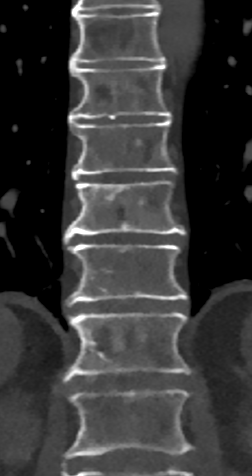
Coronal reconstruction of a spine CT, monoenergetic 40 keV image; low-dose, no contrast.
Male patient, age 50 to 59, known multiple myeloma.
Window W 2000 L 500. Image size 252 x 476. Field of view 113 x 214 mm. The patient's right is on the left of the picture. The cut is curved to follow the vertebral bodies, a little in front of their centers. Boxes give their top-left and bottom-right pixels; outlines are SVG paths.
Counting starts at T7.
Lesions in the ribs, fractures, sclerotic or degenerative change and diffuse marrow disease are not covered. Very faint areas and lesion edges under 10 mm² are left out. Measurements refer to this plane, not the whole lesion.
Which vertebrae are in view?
Levels shown: T7 to L3.
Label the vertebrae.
T7: x1=74 y1=0 x2=157 y2=10; T8: x1=72 y1=12 x2=164 y2=62; T9: x1=72 y1=65 x2=168 y2=117; T10: x1=72 y1=121 x2=175 y2=176; T11: x1=65 y1=181 x2=185 y2=237; T12: x1=67 y1=245 x2=186 y2=304; L1: x1=64 y1=313 x2=190 y2=380; L2: x1=65 y1=389 x2=191 y2=457; L3: x1=63 y1=471 x2=192 y2=475
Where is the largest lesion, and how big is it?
2.1 x 1.3 cm focal lytic lesion, at x1=87 y1=20 x2=132 y2=51.
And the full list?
2.1 x 1.3 cm focal lytic lesion, at x1=87 y1=20 x2=132 y2=51.
1.0 x 0.6 cm focal lytic lesion, at x1=96 y1=85 x2=112 y2=102.
1.0 x 0.4 cm focal lytic lesion, at x1=143 y1=140 x2=152 y2=162.
0.5 x 0.3 cm focal lytic lesion, at x1=148 y1=197 x2=157 y2=205.
1.4 x 0.8 cm focal lytic lesion, in 2 parts (size of the first), x1=96 y1=328 x2=112 y2=357 and x1=125 y1=325 x2=134 y2=347.